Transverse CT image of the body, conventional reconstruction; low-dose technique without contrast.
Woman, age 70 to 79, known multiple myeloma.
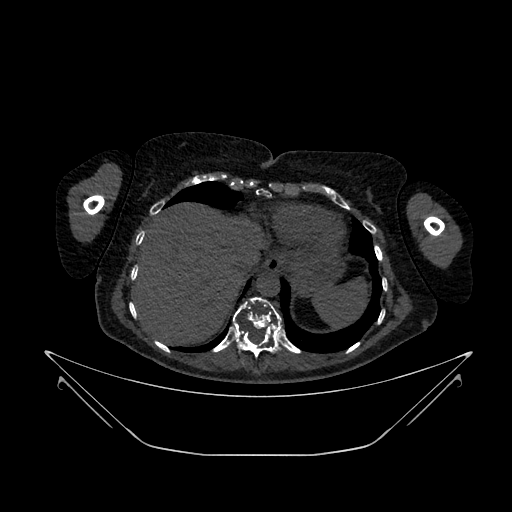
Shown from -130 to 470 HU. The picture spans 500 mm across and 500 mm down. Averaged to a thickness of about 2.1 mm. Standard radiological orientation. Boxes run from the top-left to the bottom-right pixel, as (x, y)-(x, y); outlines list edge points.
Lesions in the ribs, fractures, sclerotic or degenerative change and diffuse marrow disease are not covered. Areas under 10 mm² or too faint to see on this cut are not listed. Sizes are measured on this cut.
Thoracic spine.
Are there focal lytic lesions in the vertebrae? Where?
41 x 29 mm lytic lesion, in 2 parts (size of the first), outline (256, 300) (261, 302) (264, 307) (268, 305) (270, 307) (277, 319) (277, 324) (274, 324) (272, 322) (268, 325) (271, 321) (270, 316) (272, 312) (270, 310) (266, 314) (262, 314) (259, 316) (256, 313) (253, 316) (253, 312) (251, 310) (246, 317) (246, 322) (244, 325) (245, 331) (239, 330) (239, 324) (236, 321) (237, 315) (242, 309) (251, 308) (250, 305) (247, 305) (249, 301) (254, 304) and (239, 334)-(244, 340).
In all, one lytic lesion on this image.